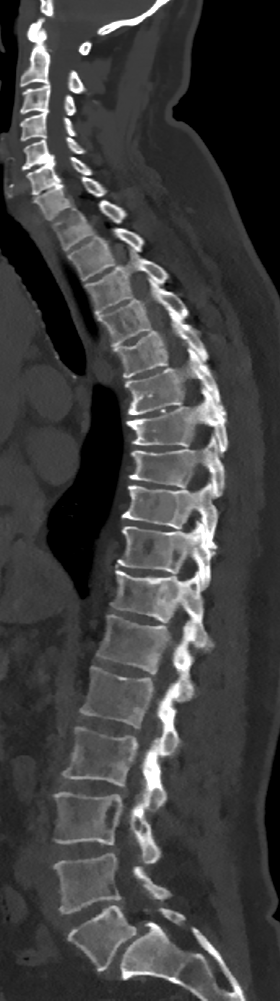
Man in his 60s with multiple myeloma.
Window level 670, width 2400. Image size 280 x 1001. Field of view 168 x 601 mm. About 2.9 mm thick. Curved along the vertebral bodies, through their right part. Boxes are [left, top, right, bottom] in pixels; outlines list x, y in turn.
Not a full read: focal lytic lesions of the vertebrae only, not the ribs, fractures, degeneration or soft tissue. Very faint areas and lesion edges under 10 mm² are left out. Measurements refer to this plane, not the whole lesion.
Spine CT, sagittal reformat, 40 keV virtual monoenergetic image; low-dose, no contrast.
The image shows C1 to L5.
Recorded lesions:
4 x 3 mm lytic lesion, at [59, 223, 65, 228]. 9 x 5 mm lytic lesion, in 2 parts (size of the first), [115, 320, 124, 332] and [125, 319, 132, 326]. 9 x 6 mm lytic lesion, at [143, 539, 153, 553]. Lytic lesion, 7 x 5 mm, at [172, 550, 181, 561]. Lytic lesion, 8 x 5 mm, at [124, 586, 132, 598]. Lytic lesion, 11 x 7 mm, at [111, 623, 122, 639]. Lytic lesion, 6 x 4 mm, at [72, 813, 78, 822]. 16 x 6 mm lytic lesion, at [106, 802, 116, 827]. Lytic lesion, 6 x 3 mm, at [109, 885, 114, 893].
In all, nine lytic lesions on this image. The largest measures 16 x 6 mm.